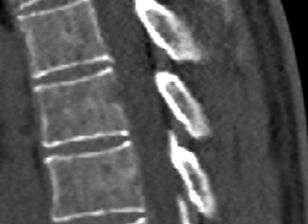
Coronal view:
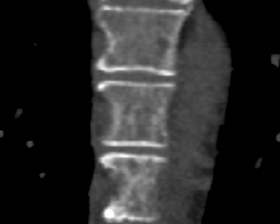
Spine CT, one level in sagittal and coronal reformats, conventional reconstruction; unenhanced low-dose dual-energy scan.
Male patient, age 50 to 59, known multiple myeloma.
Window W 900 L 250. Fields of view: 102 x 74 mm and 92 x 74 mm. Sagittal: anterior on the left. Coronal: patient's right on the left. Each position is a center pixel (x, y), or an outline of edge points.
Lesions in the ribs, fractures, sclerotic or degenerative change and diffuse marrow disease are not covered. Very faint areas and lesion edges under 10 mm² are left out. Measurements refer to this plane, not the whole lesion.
Thoracic spine.
Centered on T6. Also in view: T5 and T7.
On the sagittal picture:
Focal lytic lesion, 7 mm, at center (84, 32).
Focal lytic lesion, 6 mm, at center (113, 93).
Focal lytic lesion, 6 mm, at center (65, 179).
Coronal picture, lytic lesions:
- Focal lytic lesion, 7 mm, at center (162, 47).
- Focal lytic lesion, 13 mm, outline (129, 103) (131, 103) (132, 110) (141, 105) (159, 105) (159, 107) (153, 117) (147, 120) (149, 123) (144, 129) (138, 129) (137, 117) (132, 111) (121, 114); mean about 120 HU.